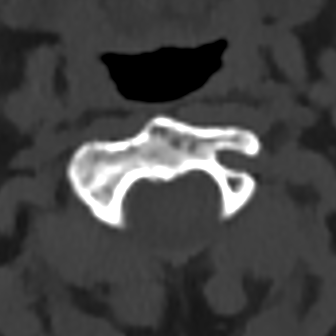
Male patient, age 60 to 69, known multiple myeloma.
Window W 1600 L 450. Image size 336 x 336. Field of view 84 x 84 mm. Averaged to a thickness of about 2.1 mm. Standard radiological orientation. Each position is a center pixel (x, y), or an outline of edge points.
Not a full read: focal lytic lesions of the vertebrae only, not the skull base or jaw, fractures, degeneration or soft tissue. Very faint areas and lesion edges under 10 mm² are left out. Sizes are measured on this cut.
Axial CT of the spine, zoomed in, virtual monoenergetic reconstruction at 40 keV; unenhanced low-dose dual-energy scan.
Level: C2.
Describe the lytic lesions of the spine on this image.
No lytic lesion is recorded on this cut.